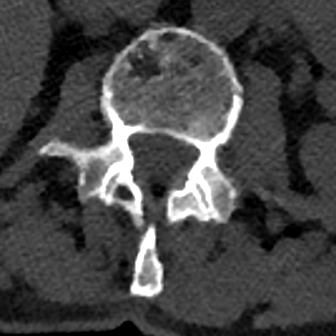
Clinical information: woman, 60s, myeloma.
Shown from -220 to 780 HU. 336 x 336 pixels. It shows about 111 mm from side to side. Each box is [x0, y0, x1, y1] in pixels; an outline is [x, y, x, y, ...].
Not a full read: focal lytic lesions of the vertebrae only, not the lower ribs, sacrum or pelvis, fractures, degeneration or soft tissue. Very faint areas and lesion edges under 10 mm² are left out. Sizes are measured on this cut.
Spine CT, axial close-up, 40 keV virtual monoenergetic image; non-contrast, dual-layer spectral CT.
The slice lies in the lumbar spine.
Vertebra: [40, 28, 242, 220].
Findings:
Osteolytic lesion, 12 by 10 mm, in 2 parts (size of the first), [131, 43, 161, 77] and [158, 33, 177, 42].
Total: one osteolytic lesion.